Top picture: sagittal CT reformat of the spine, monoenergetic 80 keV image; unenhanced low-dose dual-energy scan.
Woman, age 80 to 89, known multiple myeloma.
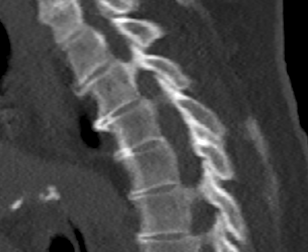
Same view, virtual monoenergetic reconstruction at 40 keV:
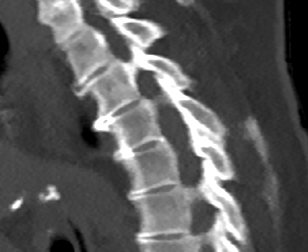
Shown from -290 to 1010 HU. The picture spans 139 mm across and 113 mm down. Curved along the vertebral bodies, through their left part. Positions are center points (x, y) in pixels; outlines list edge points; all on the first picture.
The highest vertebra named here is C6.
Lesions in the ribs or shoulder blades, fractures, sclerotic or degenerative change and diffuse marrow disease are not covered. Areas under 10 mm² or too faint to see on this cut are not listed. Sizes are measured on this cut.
Vertebrae in view: C6 to T6.
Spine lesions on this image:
No focal lytic lesion is marked on this image.